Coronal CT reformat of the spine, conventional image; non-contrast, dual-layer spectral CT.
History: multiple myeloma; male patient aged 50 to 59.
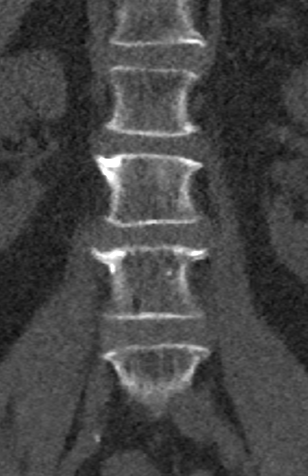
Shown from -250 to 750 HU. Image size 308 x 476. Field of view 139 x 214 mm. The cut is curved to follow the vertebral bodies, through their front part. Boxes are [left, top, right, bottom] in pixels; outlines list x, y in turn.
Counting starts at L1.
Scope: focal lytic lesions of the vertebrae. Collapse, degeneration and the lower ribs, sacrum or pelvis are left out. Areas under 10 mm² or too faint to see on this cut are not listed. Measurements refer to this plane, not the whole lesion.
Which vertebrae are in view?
The image shows L1 to L5.
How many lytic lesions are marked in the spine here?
Three lytic lesions.
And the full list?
10 by 7 mm lytic lesion, at [139, 204, 160, 218].
5 by 3 mm lytic lesion, at [133, 299, 139, 309].
10 by 6 mm lytic lesion, at [165, 254, 178, 275].